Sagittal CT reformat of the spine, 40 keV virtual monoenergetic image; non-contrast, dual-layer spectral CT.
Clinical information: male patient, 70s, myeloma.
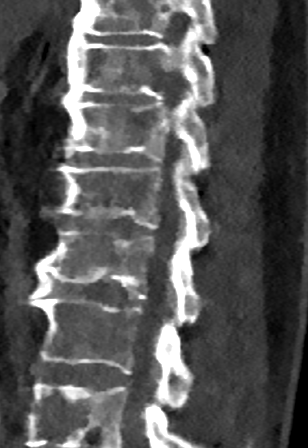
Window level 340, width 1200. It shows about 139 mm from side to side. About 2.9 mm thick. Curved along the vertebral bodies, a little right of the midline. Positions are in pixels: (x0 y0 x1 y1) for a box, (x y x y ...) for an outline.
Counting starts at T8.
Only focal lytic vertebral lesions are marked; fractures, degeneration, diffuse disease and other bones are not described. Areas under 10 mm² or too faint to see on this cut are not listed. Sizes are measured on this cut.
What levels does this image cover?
The image shows T8 to L2.
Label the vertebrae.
T8: (76 0 216 43); T9: (68 22 214 106); T10: (63 95 207 172); T11: (59 159 210 247); T12: (37 231 199 323); L1: (33 294 190 407); L2: (26 383 193 447)
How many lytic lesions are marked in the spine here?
Eight lytic lesions.
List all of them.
6 by 4 mm lytic lesion, at (113 4 123 15).
Partly shown lytic lesion, outline (131 0 147 0 148 3 153 5 155 14 151 18 151 24 148 27 141 27 139 25 141 23 141 14 133 6).
16 by 8 mm lytic lesion, outline (96 48 100 49 101 52 105 54 105 58 99 66 99 75 96 78 87 81 89 71 87 52 90 49).
13 by 6 mm lytic lesion, outline (153 64 157 64 164 72 164 86 161 91 155 91 152 86 154 78 150 71 150 66).
6 by 4 mm lytic lesion, at (91 136 99 146).
10 by 8 mm lytic lesion, at (130 111 151 128).
5 by 3 mm lytic lesion, at (60 343 71 350).
28 by 22 mm lytic lesion, in 2 parts (size of the first), outline (55 390 58 390 68 403 86 403 90 407 86 416 88 420 86 426 78 427 61 442 37 436 39 418 35 408) and (85 427 101 446).